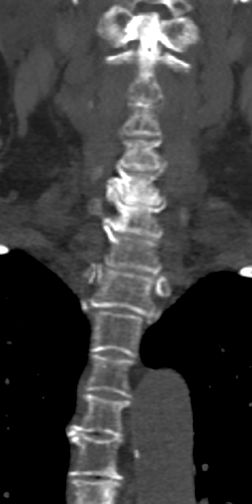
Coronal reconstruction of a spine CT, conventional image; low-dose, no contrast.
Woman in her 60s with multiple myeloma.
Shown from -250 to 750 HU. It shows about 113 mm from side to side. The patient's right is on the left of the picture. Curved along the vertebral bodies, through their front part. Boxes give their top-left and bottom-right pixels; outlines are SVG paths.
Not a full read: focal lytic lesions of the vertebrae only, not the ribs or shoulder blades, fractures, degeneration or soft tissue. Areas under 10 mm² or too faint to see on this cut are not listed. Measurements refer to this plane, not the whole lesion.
Vertebrae in view: C1 to T6.
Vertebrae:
C1: x1=98 y1=6 x2=197 y2=51
C2: x1=106 y1=25 x2=189 y2=102
C3: x1=123 y1=102 x2=160 y2=135
C4: x1=119 y1=141 x2=163 y2=170
C5: x1=96 y1=165 x2=163 y2=204
C6: x1=89 y1=182 x2=186 y2=237
C7: x1=104 y1=225 x2=160 y2=274
T1: x1=91 y1=270 x2=154 y2=314
T2: x1=89 y1=312 x2=141 y2=354
T3: x1=85 y1=356 x2=132 y2=395
T4: x1=72 y1=395 x2=128 y2=435
T5: x1=69 y1=433 x2=120 y2=478
T6: x1=72 y1=480 x2=118 y2=503
Lesions:
| Finding | Size | Location |
|---|---|---|
| lytic lesion | 17 x 12 mm | outline M106 318H109L111 322L109 332L115 337L121 331L119 324L115 319H124L131 322L132 330L129 332L130 338L127 344H104L100 342L102 325Z |
| lytic lesion | 12 x 9 mm | outline M106 368H117L122 372L116 374L122 377L121 388L102 383L105 380Z |
| lytic lesion | 12 x 10 mm | outline M98 402L111 407L113 419L108 425L89 423L95 417L93 411Z |
| lytic lesion | 13 x 10 mm | outline M88 444L105 447L107 457L101 459L103 464L101 467L96 469H88L85 467L89 459L87 457L89 453L87 448Z |